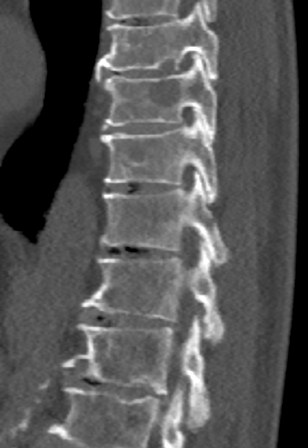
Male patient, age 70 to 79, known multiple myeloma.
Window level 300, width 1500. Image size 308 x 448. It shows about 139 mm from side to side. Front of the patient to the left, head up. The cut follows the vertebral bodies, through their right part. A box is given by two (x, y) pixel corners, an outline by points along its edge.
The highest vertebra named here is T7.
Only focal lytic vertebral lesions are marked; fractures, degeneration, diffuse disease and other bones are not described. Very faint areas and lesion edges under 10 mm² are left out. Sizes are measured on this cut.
Sagittal reconstruction of a spine CT, conventional image; non-contrast, dual-layer spectral CT.
Levels shown: T7 to L2.
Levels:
T7: (106, 0)-(216, 21)
T8: (95, 3)-(218, 79)
T9: (104, 55)-(216, 138)
T10: (101, 116)-(218, 202)
T11: (100, 174)-(227, 264)
T12: (82, 242)-(224, 342)
L1: (63, 318)-(209, 426)
L2: (48, 386)-(183, 447)
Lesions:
Focal lytic lesion, 14 by 12 mm, at (150, 79)-(179, 106).
Focal lytic lesion, 5 by 4 mm, at (131, 151)-(142, 159).
Focal lytic lesion, 13 by 7 mm, at (143, 342)-(157, 370).
Focal lytic lesion, 7 by 3 mm, at (102, 420)-(109, 435).